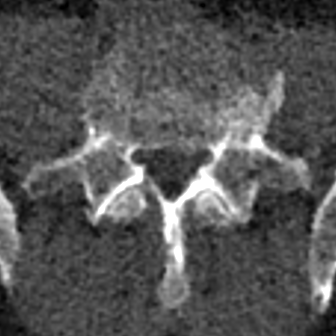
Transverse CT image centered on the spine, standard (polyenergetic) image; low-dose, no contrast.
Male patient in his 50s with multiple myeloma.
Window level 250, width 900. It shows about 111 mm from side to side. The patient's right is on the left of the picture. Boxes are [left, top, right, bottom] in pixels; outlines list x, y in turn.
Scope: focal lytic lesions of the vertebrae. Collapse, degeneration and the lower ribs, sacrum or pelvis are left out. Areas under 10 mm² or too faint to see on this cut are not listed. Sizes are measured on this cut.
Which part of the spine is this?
Lumbar spine.
Levels in the slice: L4 and L5.
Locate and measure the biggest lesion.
No lytic lesion is recorded on this cut.